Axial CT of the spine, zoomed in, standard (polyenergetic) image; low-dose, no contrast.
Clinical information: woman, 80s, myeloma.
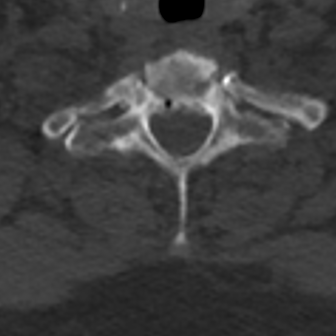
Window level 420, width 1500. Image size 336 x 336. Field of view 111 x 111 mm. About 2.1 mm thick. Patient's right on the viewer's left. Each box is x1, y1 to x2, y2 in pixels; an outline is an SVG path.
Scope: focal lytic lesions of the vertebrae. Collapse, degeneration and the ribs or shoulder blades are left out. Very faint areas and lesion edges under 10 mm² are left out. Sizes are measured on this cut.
The slice lies in the cervical and thoracic spine.
Levels in the slice: C7 and T1.
The vertebra's cross-section is at x1=66 y1=85 x2=287 y2=199.
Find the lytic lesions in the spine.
No lytic lesion is recorded on this cut.